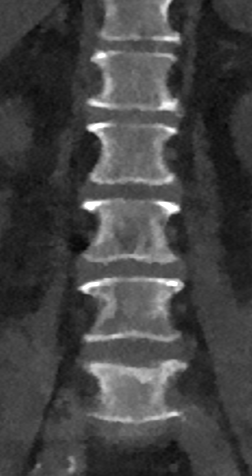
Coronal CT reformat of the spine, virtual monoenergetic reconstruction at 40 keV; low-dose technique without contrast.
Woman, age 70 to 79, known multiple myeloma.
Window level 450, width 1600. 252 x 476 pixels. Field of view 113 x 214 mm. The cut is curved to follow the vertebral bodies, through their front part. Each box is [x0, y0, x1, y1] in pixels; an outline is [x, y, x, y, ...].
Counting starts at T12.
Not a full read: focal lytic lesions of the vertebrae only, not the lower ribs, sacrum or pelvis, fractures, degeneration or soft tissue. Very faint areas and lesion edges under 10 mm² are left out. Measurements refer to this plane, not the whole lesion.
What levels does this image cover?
Levels shown: T12 to L5.
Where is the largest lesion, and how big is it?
11 x 7 mm lytic lesion, at [115, 234, 137, 249].